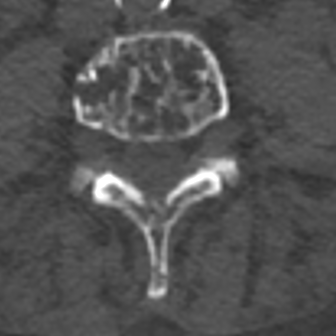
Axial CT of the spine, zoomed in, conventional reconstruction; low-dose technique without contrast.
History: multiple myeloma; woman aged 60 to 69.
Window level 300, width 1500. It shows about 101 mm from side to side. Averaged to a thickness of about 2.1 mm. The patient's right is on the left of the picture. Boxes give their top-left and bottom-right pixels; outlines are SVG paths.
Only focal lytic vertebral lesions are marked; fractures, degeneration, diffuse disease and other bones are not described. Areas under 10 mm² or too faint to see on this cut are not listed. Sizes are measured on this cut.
The slice lies in the lumbar spine.
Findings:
28 x 12 mm focal lytic lesion, seen as 4 separate areas, of which the first was measured, outline M155 42L165 78L158 75L149 63H139L128 68L127 84L121 97L112 90L107 101L93 105L80 98L77 87L97 83L101 67L114 69L121 62L123 54L133 57L148 54Z, outline M142 72L152 83L163 85V91L153 102L154 111L159 115L169 110L185 116L189 120L187 126L175 131H165L162 128L133 131L129 127L128 122L132 117L136 122H143L148 116L132 104V97L141 88Z, x1=171 y1=41 x2=202 y2=101 and x1=208 y1=83 x2=218 y2=108; about -40 HU inside.
In all, one focal lytic lesion on this image.